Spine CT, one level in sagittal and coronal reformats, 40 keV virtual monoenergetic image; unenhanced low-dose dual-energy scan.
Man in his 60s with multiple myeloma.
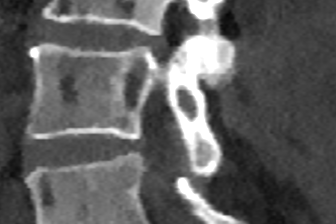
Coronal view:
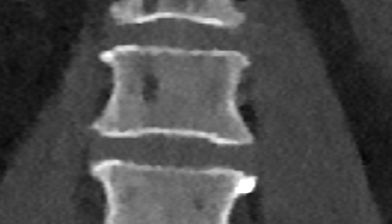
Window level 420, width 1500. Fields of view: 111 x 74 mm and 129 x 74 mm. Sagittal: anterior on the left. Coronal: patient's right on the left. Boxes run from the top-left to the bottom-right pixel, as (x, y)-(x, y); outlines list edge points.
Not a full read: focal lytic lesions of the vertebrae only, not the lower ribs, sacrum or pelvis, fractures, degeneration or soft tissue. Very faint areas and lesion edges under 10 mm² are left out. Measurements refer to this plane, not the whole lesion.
Region: lumbar spine.
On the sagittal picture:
Focal lytic lesion, partly visible, at (57, 0)-(71, 13).
Focal lytic lesion, partly visible, at (116, 0)-(133, 18).
Focal lytic lesion, 10 x 5 mm, at (60, 74)-(77, 102).
Focal lytic lesion, 16 x 6 mm, at (125, 60)-(145, 107).
Focal lytic lesion, 10 x 4 mm, at (39, 175)-(52, 205).
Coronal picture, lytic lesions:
- Focal lytic lesion, partly visible, at (143, 0)-(157, 12).
- Focal lytic lesion, 10 x 5 mm, at (143, 71)-(159, 101).
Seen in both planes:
The lesion at (60, 74)-(77, 102) (sagittal) is the one at (143, 71)-(159, 101) (coronal): 6 mm front to back, 5 mm side to side, 10 mm tall.